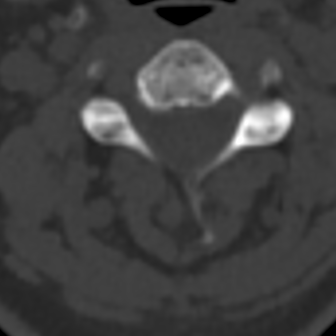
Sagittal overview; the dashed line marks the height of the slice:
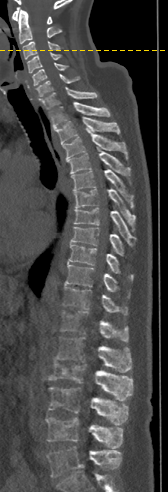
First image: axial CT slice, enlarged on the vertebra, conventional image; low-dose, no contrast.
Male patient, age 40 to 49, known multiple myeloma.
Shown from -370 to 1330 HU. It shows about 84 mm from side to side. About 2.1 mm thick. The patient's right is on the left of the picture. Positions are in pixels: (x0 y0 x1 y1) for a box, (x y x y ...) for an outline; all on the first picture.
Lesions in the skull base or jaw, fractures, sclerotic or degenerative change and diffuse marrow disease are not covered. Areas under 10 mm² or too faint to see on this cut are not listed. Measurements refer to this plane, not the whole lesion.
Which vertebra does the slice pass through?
Level: C3.
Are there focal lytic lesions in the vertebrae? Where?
No focal lytic lesion is marked on this image.